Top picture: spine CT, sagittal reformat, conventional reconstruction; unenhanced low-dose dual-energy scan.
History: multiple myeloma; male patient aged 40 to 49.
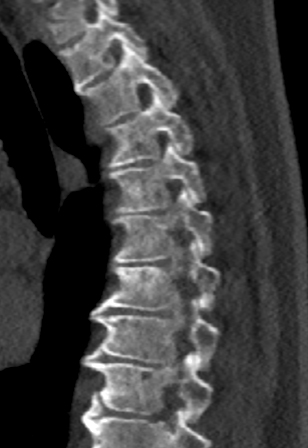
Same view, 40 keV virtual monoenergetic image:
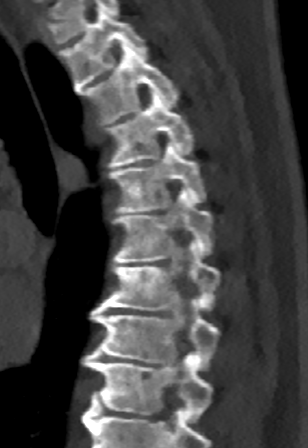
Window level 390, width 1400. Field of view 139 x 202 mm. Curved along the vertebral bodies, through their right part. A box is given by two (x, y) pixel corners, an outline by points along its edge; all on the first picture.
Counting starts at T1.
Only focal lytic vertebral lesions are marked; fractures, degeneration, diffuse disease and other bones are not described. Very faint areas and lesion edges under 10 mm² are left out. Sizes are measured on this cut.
Vertebrae in view: T1 to T10.
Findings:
- 6 mm focal lytic lesion, at (133, 142)-(145, 150).
- 4 mm focal lytic lesion, at (142, 372)-(150, 379).